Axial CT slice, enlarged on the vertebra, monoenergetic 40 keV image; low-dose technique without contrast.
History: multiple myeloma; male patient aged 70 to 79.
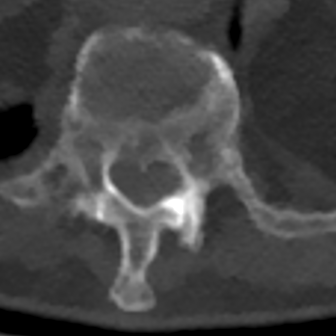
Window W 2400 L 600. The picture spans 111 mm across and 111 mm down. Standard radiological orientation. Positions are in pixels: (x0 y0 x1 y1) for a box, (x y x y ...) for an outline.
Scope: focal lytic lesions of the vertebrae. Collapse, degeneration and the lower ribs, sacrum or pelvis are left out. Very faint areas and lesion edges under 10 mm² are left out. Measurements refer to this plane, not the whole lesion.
Region: thoracic and lumbar spine.
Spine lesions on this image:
12 by 8 mm focal lytic lesion, at (186 131 211 165).
Summary: one focal lytic lesion.